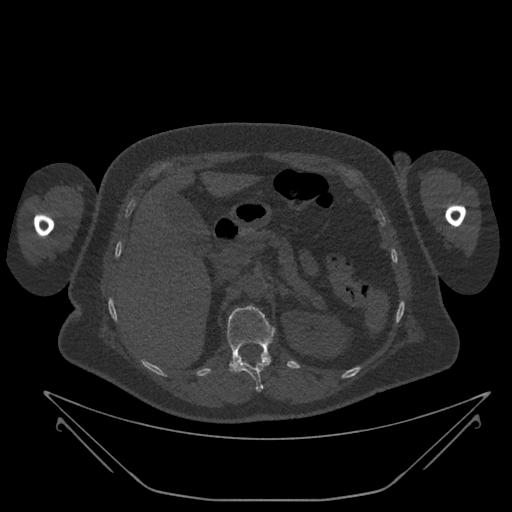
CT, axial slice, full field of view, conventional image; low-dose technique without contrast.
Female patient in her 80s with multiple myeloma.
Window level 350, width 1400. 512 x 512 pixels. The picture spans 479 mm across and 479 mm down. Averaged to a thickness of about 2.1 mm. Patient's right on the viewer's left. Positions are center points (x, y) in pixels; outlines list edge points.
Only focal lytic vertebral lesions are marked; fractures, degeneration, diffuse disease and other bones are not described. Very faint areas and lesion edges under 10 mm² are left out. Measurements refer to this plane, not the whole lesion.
Thoracic and lumbar spine.
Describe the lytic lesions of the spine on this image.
No focal lytic lesion is marked on this image.